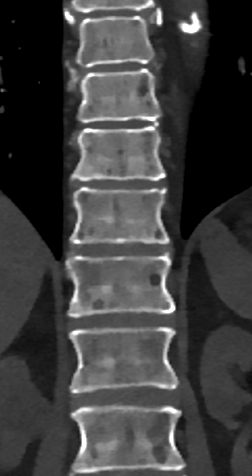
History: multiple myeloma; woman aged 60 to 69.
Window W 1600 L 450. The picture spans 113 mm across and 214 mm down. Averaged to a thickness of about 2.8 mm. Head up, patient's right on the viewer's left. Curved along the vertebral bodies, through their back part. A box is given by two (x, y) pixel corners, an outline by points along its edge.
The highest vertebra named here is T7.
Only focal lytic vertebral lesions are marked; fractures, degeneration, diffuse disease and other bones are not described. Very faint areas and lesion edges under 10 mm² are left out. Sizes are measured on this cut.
Coronal reconstruction of a spine CT, monoenergetic 40 keV image; non-contrast, dual-layer spectral CT.
Levels shown: T7 to L2.
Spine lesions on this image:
8 x 4 mm lytic lesion, at (139, 77)-(147, 95). Lytic lesion, 10 x 7 mm, at (82, 271)-(100, 286). 5 x 4 mm lytic lesion, at (93, 300)-(102, 309). 6 x 5 mm lytic lesion, at (149, 274)-(160, 284). 11 x 7 mm lytic lesion, at (153, 440)-(168, 463).
Summary: five lytic lesions.